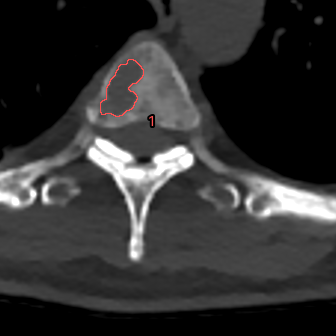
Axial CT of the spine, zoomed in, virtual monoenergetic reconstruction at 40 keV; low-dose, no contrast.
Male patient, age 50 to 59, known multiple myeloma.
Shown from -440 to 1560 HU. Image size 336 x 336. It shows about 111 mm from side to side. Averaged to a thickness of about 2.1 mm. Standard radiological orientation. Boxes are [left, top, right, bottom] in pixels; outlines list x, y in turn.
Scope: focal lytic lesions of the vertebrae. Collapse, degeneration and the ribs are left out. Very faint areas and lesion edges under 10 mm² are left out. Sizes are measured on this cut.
Thoracic spine.
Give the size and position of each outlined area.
1. 20 mm focal lytic lesion, at [101, 60, 142, 115].